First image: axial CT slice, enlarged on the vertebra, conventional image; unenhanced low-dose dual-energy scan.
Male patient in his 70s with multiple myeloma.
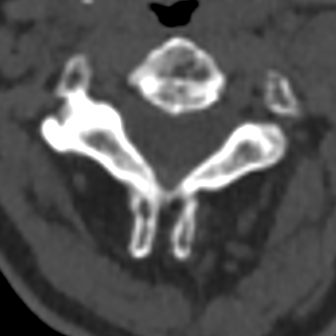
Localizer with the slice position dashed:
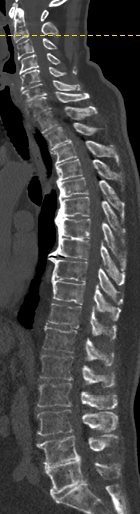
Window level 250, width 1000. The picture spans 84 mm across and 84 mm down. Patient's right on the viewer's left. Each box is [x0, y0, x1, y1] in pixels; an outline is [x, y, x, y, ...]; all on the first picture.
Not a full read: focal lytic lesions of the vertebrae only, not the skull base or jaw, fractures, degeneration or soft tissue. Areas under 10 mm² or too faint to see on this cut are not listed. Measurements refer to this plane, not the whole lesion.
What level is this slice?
This is C2.
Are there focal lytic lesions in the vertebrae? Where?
8 mm focal osteolytic lesion, at [175, 62, 205, 80].